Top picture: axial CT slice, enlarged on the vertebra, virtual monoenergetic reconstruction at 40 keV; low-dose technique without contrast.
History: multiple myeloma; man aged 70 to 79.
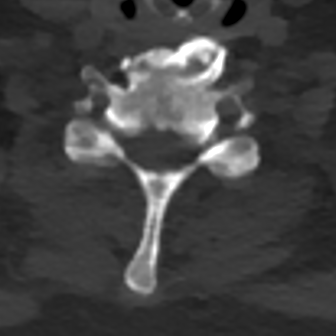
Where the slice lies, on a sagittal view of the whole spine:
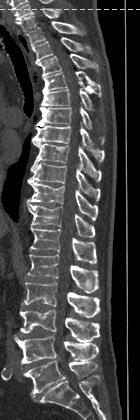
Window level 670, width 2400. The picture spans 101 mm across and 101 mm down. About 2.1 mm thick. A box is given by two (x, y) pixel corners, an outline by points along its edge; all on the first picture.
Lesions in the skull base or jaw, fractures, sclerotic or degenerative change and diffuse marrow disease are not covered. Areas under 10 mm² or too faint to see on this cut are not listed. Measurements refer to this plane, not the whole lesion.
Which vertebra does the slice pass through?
The slice cuts parts of C5, C6 and C7.
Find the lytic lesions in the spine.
No lytic lesion is recorded on this cut.